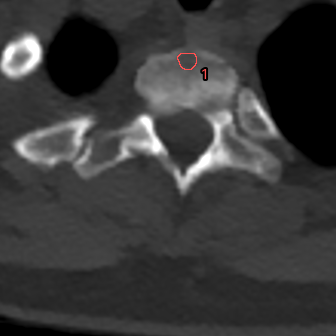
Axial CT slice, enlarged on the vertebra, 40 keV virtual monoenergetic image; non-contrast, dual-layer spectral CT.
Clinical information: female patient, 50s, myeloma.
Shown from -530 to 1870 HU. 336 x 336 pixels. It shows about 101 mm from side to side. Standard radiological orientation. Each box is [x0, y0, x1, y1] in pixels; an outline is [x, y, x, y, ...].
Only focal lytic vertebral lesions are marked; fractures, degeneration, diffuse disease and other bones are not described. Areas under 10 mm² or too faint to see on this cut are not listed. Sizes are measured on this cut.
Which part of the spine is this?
Region: thoracic spine.
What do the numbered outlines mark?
1. 0.5 x 0.4 cm osteolytic lesion, at [178, 54, 195, 68].